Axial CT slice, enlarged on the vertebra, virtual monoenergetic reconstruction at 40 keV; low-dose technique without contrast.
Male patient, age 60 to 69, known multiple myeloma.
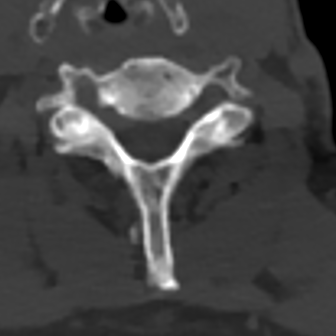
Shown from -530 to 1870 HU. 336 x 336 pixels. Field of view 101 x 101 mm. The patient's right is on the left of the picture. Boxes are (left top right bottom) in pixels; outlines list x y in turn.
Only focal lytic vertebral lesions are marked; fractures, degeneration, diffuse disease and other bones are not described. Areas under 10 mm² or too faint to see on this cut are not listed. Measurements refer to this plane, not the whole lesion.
Cervical spine.
Findings:
No lytic lesion is recorded on this cut.